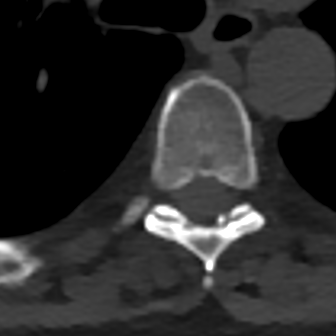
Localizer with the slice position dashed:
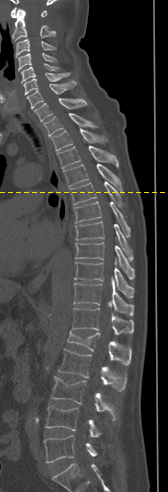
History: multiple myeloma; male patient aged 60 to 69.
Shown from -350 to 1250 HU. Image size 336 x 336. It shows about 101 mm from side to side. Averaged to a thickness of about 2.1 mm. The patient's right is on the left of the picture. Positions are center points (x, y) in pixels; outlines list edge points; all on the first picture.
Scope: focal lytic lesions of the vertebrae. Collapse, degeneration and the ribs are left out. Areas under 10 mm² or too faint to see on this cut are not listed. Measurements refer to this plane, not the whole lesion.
First image: spine CT, axial close-up, monoenergetic 40 keV image; unenhanced low-dose dual-energy scan.
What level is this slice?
Level: T6.
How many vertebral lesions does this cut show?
One osteolytic lesion.
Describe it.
- Osteolytic lesion, 5 x 4 mm, at center (204, 161).